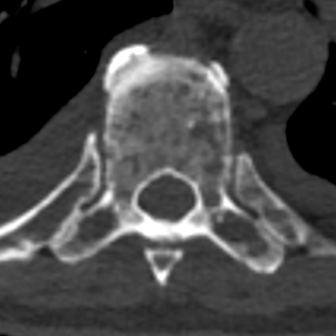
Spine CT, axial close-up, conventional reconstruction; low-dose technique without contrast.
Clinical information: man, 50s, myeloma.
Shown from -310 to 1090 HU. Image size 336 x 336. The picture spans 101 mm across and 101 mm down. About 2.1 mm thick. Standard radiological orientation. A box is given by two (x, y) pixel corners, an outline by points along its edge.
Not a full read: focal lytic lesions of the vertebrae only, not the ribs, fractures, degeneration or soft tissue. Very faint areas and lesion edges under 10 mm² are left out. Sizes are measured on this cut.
Thoracic spine.
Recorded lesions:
0.8 x 0.6 cm lytic lesion, at (192, 121)-(216, 142). Lytic lesion, 0.6 x 0.4 cm, at (205, 159)-(222, 174).
Summary: two lytic lesions. The largest measures 0.8 x 0.6 cm.